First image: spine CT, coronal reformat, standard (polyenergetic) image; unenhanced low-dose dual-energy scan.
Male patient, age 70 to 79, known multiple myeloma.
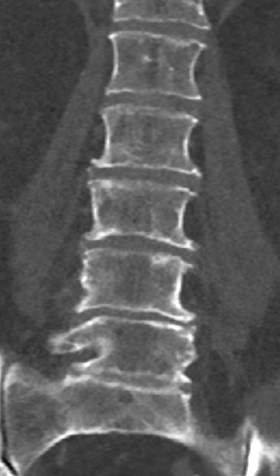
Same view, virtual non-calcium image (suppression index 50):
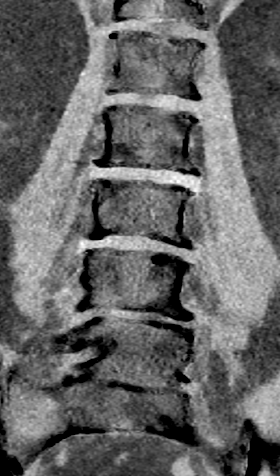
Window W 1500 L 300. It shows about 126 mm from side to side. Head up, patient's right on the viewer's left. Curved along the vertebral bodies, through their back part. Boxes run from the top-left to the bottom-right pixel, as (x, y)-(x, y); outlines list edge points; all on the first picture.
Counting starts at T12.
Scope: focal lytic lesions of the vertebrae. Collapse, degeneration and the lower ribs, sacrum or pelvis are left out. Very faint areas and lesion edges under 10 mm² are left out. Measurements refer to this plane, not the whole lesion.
The image shows T12 to L5.
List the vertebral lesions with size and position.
Osteolytic lesion, 6 by 3 mm, at (101, 202)-(108, 213).
In all, one osteolytic lesion on this image.